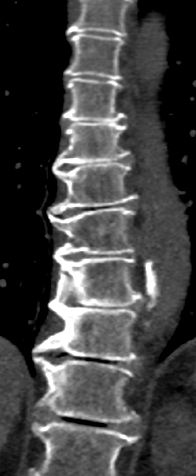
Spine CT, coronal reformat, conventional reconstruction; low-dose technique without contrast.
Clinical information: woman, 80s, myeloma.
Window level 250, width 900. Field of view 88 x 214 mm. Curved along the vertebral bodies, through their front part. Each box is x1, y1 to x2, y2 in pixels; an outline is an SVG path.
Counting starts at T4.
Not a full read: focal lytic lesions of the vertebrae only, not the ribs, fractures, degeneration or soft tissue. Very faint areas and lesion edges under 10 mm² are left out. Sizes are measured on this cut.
The image shows T4 to L1.
Recorded lesions:
10 mm focal lytic lesion, at x1=95 y1=262 x2=117 y2=278.
Total: one focal lytic lesion.